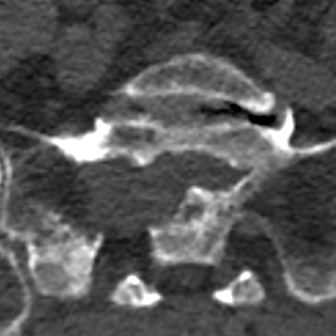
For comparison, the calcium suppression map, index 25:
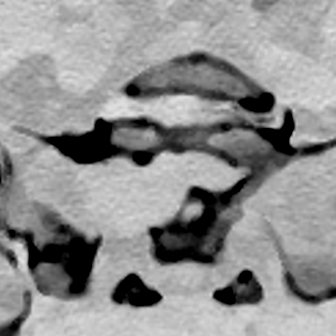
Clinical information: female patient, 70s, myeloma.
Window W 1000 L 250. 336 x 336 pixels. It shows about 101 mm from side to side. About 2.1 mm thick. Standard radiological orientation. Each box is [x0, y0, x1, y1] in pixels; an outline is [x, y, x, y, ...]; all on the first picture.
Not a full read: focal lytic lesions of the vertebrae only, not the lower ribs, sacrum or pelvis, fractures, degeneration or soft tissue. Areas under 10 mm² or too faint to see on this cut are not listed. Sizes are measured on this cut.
Top picture: spine CT, axial close-up, conventional image; unenhanced low-dose dual-energy scan.
Lumbar spine.
Vertebra: [122, 54, 272, 111].
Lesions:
No lytic lesion was outlined on this cut.